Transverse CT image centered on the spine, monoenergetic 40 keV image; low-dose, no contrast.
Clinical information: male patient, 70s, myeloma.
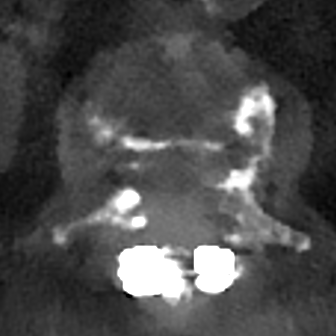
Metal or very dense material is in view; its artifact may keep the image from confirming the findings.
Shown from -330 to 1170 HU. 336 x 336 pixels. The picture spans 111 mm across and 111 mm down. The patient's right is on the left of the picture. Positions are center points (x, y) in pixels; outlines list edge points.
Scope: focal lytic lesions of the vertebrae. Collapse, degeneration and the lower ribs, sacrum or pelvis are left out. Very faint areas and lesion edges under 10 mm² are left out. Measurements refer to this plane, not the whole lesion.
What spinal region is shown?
Lumbar spine.
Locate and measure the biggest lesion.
No focal lytic lesion is marked on this image.